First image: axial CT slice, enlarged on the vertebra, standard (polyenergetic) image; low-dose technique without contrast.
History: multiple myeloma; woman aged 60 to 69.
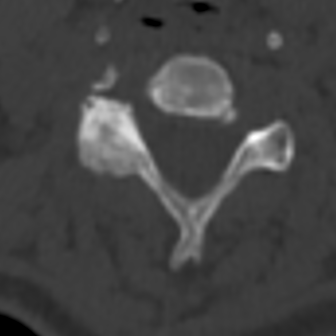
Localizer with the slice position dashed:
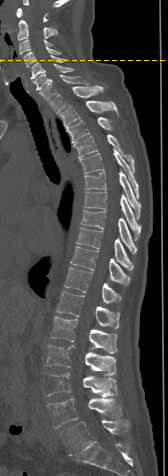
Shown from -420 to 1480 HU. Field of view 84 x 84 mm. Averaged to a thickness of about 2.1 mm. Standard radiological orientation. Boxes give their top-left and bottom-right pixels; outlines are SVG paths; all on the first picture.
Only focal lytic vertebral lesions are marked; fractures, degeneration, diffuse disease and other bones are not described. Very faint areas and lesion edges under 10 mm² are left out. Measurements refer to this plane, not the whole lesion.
Levels in the slice: C4 and C5.
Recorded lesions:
No lytic lesion was outlined on this cut.